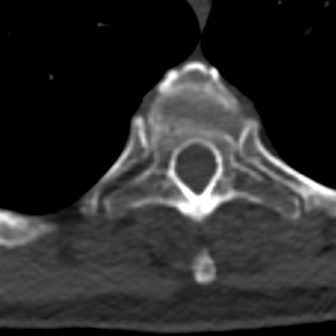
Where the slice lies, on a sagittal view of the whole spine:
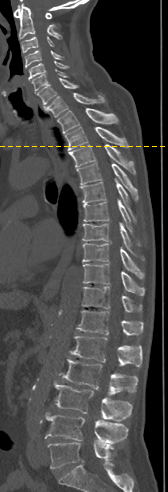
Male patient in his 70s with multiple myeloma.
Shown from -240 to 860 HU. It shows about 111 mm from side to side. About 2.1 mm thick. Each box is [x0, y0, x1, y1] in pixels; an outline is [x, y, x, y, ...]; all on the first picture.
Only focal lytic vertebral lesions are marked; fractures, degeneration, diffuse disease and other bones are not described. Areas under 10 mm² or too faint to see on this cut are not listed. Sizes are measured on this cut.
Top picture: axial CT of the spine, zoomed in, conventional reconstruction; low-dose technique without contrast.
The slice cuts parts of T3 and T4.
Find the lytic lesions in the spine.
No lytic lesion was outlined on this cut.